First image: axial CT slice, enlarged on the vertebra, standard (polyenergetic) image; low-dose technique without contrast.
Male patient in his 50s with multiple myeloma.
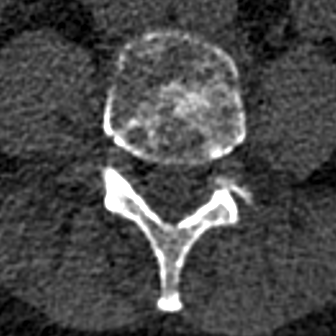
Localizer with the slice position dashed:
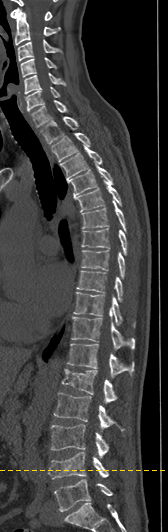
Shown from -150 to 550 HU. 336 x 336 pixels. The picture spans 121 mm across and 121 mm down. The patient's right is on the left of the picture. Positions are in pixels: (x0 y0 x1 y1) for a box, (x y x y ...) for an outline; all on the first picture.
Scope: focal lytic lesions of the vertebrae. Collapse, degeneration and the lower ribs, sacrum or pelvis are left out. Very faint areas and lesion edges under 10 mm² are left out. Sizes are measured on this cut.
The slice passes through L4.
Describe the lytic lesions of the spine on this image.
4.6 x 2.4 cm osteolytic lesion, seen as 2 separate areas, of which the first was measured, outline (180 41 187 41 190 46 202 44 213 51 215 60 205 54 193 61 193 67 201 72 205 68 213 69 210 79 188 85 180 77 171 79 157 88 154 110 148 93 146 99 137 103 129 119 123 120 120 127 112 126 112 101 117 98 117 78 122 63 127 60 127 51 139 45 138 56 149 55 159 61 166 43 174 46) and (215 62 237 86); about 60 HU inside. Osteolytic lesion, 2.9 x 1.4 cm, outline (175 118 185 119 188 122 189 132 197 131 205 136 206 139 201 144 200 157 195 157 191 150 180 157 176 153 172 155 156 154 154 151 147 153 143 148 129 144 125 137 128 131 140 128 147 135 148 146 156 149 166 141 158 134 158 127 166 121 172 122); about 70 HU inside.
In all, two osteolytic lesions on this image. Largest: 4.6 x 2.4 cm.